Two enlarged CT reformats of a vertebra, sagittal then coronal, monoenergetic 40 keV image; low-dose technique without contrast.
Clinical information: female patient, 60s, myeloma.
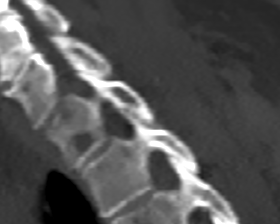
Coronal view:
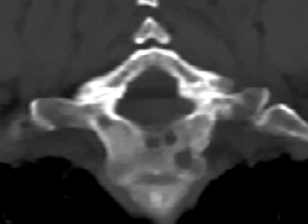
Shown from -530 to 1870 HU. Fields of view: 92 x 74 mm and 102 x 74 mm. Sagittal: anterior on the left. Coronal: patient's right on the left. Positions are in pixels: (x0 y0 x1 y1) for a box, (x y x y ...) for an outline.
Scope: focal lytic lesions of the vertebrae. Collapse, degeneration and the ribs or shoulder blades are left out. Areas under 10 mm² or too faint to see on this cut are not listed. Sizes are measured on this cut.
The pictures show the cervical and thoracic spine.
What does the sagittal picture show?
- Osteolytic lesion, 7 x 6 mm, at (73 132 92 152).
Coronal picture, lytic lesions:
- Osteolytic lesion, 7 x 6 mm, at (174 148 191 168).
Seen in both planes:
Sagittal (73 132 92 152) matches coronal (174 148 191 168).